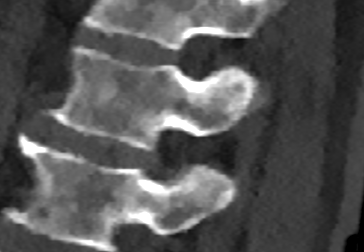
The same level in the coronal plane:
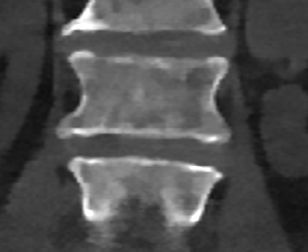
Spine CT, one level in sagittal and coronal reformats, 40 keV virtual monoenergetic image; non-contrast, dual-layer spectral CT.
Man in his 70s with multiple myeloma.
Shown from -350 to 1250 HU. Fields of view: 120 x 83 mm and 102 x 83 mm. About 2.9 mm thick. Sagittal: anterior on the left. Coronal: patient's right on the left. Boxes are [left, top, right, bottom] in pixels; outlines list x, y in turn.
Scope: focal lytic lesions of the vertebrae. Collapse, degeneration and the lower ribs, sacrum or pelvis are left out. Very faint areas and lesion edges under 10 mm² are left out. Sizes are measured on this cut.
Thoracic and lumbar spine.
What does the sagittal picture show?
- 7 by 5 mm lytic lesion, at [119, 72, 134, 91].
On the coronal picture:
8 by 6 mm lytic lesion, at [185, 69, 210, 88].
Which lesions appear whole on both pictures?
Sagittal [119, 72, 134, 91] matches coronal [185, 69, 210, 88]; AP 5 mm, transverse 8 mm, craniocaudal 6 mm.